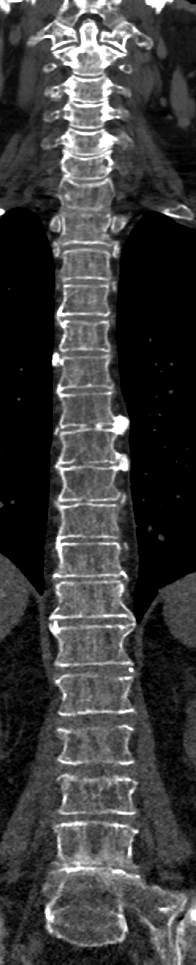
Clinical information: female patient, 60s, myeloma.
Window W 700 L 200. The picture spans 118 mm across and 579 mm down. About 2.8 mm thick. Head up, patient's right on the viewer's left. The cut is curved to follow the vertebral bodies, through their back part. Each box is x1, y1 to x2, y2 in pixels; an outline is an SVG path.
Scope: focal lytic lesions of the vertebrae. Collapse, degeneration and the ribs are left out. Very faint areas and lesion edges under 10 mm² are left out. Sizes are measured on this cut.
Coronal reconstruction of a spine CT, conventional image; non-contrast, dual-layer spectral CT.
The image shows C1 to L5.
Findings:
| Finding | Size | Location |
|---|---|---|
| focal lytic lesion | 0.7 x 0.4 cm | x1=91 y1=188 x2=97 y2=198 |
| focal lytic lesion | 1.3 x 0.5 cm | x1=97 y1=325 x2=104 y2=346 |
| focal lytic lesion | 1.2 x 0.9 cm | seen as 2 separate areas, of which the first was measured, x1=68 y1=474 x2=85 y2=488 and x1=84 y1=432 x2=91 y2=438 |
| focal lytic lesion | 0.8 x 0.5 cm | x1=97 y1=435 x2=105 y2=447 |
| focal lytic lesion | 0.4 x 0.3 cm | x1=98 y1=515 x2=102 y2=520 |
| focal lytic lesion | 1.0 x 0.8 cm | x1=111 y1=743 x2=123 y2=756 |
| focal lytic lesion | 1.3 x 0.9 cm | x1=102 y1=788 x2=117 y2=807 |
| focal lytic lesion | 1.6 x 0.9 cm | x1=62 y1=830 x2=77 y2=856 |
| focal lytic lesion | 1.8 x 1.3 cm | x1=86 y1=825 x2=109 y2=853 |
| focal lytic lesion | 1.5 x 0.7 cm | x1=90 y1=889 x2=114 y2=903 |